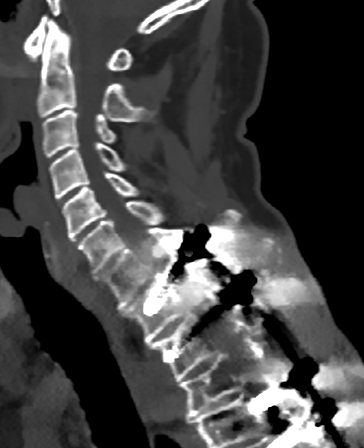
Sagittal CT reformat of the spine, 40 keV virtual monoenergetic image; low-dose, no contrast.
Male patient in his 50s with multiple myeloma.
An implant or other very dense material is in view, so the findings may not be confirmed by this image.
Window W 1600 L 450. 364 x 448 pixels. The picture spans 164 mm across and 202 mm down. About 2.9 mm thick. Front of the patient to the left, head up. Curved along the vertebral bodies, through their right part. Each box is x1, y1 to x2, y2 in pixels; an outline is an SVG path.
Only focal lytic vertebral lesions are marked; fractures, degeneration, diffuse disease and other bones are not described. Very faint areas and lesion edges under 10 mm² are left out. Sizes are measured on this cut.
The image shows C1 to T5.
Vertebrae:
C1: x1=25 y1=17 x2=130 y2=70
C2: x1=38 y1=21 x2=143 y2=122
C3: x1=42 y1=110 x2=115 y2=156
C4: x1=49 y1=144 x2=123 y2=198
C5: x1=62 y1=174 x2=136 y2=240
C6: x1=79 y1=201 x2=162 y2=272
C7: x1=97 y1=211 x2=238 y2=307
T1: x1=127 y1=249 x2=244 y2=341
T2: x1=153 y1=302 x2=267 y2=379
T3: x1=181 y1=339 x2=263 y2=416
T4: x1=194 y1=386 x2=312 y2=447
T5: x1=249 y1=420 x2=325 y2=447
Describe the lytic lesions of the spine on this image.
5 x 3 mm osteolytic lesion, at x1=48 y1=77 x2=56 y2=85. 10 x 6 mm osteolytic lesion, at x1=111 y1=270 x2=128 y2=288. 9 x 4 mm osteolytic lesion, at x1=150 y1=314 x2=162 y2=331. 14 x 10 mm osteolytic lesion, at x1=211 y1=362 x2=232 y2=391.
Total: four osteolytic lesions. Largest: 14 x 10 mm.